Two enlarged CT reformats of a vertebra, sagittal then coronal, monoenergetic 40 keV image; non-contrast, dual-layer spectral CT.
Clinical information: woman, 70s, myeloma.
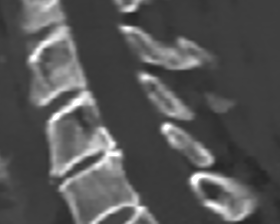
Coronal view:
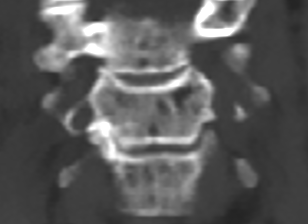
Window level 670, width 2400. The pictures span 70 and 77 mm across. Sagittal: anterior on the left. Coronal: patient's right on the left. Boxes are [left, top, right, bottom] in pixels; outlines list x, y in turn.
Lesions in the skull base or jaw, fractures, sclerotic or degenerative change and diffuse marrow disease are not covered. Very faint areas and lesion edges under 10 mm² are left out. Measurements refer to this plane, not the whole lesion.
Region: cervical spine.
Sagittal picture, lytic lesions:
6 by 4 mm focal osteolytic lesion, at [71, 108, 91, 130].
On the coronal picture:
- 7 by 4 mm focal osteolytic lesion, at [170, 87, 196, 106].
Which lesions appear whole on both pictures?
The lesion at [71, 108, 91, 130] (sagittal) is the one at [170, 87, 196, 106] (coronal): 5 mm front to back, 7 mm side to side, 6 mm tall.